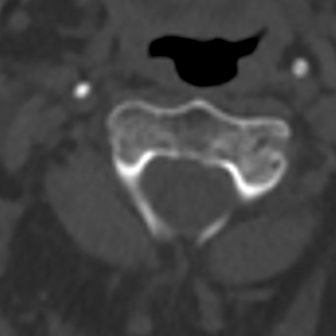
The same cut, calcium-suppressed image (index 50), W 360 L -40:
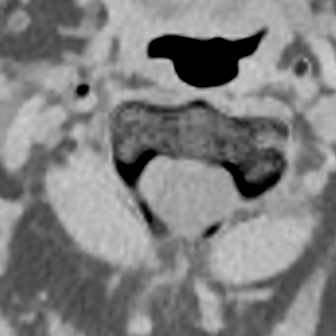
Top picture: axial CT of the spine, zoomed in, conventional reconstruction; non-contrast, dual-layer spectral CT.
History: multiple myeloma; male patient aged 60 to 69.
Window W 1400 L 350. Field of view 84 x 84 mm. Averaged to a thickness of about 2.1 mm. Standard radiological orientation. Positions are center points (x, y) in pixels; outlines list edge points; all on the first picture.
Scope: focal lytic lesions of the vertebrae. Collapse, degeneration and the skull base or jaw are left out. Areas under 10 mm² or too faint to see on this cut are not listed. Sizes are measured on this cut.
This is C2.
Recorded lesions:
No lytic lesion is recorded on this cut.